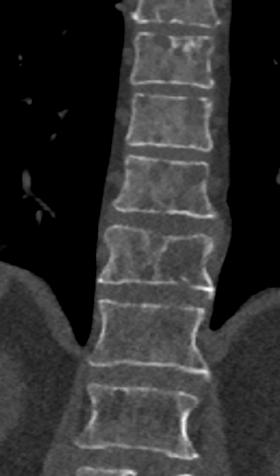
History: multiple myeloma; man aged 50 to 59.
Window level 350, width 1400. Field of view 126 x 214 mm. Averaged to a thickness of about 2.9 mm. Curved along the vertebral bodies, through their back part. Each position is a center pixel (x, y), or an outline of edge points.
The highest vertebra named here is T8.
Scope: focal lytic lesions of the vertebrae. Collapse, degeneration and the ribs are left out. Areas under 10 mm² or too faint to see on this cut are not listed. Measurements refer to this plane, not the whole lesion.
Coronal reconstruction of a spine CT, standard (polyenergetic) image; low-dose technique without contrast.
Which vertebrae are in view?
Vertebrae in view: T8 to L3.
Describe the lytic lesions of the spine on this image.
Focal lytic lesion, partly visible, seen as 2 separate areas, center (152, 8) and center (167, 14).
Focal lytic lesion, 10 x 6 mm, seen as 3 separate areas, of which the first was measured, center (167, 69), center (201, 49) and center (160, 43).
Focal lytic lesion, 6 x 5 mm, at center (143, 102).
Focal lytic lesion, 5 x 3 mm, at center (157, 138).
Focal lytic lesion, 13 x 8 mm, at center (194, 111).
Focal lytic lesion, 9 x 6 mm, at center (145, 201).
Focal lytic lesion, 10 x 6 mm, at center (159, 171).
Focal lytic lesion, 16 x 9 mm, seen as 2 separate areas, of which the first was measured, center (190, 176) and center (182, 198).
Focal lytic lesion, 13 x 5 mm, at center (118, 267).
Focal lytic lesion, 15 x 6 mm, seen as 2 separate areas, of which the first was measured, center (137, 248) and center (144, 272).
Focal lytic lesion, 24 x 20 mm, seen as 2 separate areas, of which the first was measured, outline (181, 240) (196, 240) (203, 245) (199, 259) (199, 276) (204, 282) (191, 283) (183, 275) (176, 280) (163, 276) (159, 261) (168, 244) and center (156, 239).
Focal lytic lesion, 16 x 6 mm, at center (167, 331).
Focal lytic lesion, 16 x 7 mm, at center (115, 408).
Focal lytic lesion, 6 x 4 mm, at center (120, 394).